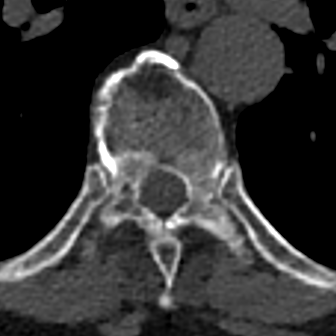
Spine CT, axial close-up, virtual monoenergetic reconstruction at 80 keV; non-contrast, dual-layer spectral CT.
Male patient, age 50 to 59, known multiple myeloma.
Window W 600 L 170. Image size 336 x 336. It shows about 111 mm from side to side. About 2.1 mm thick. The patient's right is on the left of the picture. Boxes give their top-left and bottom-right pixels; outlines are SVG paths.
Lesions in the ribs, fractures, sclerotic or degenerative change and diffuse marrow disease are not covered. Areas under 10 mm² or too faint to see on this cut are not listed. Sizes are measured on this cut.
Thoracic spine.
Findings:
- 21 by 12 mm osteolytic lesion, at x1=118 y1=64 x2=179 y2=99.